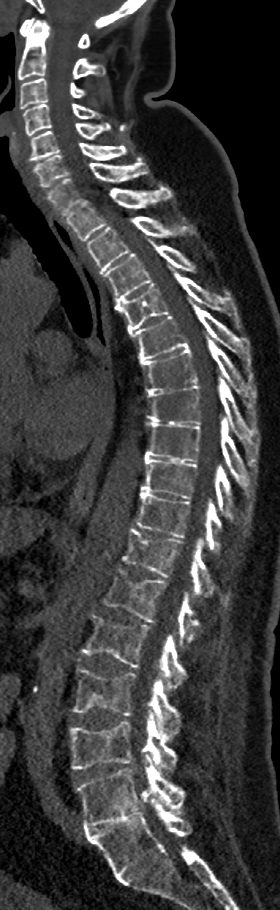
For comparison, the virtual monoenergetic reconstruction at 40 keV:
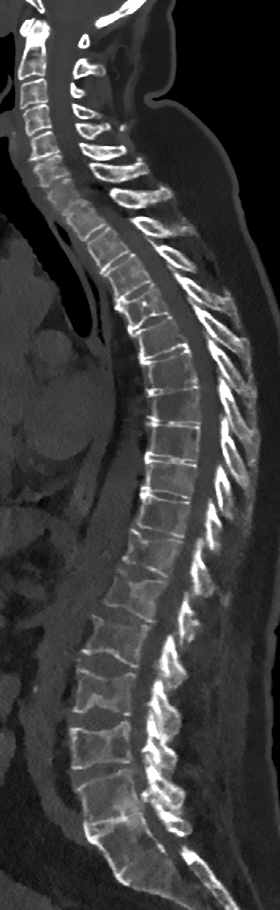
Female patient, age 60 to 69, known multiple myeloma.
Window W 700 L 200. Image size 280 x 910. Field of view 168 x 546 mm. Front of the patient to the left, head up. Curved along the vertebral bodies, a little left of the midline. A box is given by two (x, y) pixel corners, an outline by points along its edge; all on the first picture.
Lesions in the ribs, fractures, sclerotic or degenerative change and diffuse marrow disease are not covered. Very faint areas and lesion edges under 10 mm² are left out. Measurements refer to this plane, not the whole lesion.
First image: sagittal reconstruction of a spine CT, conventional reconstruction; unenhanced low-dose dual-energy scan.
The image shows C1 to L5.
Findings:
7 by 6 mm lytic lesion, at (26, 50)-(35, 59). Lytic lesion, 5 by 3 mm, at (29, 120)-(34, 127). Lytic lesion, 6 by 4 mm, at (37, 147)-(43, 154). 6 by 5 mm lytic lesion, at (65, 186)-(72, 194). 6 by 3 mm lytic lesion, at (92, 249)-(99, 255). Lytic lesion, 12 by 7 mm, in 2 parts (size of the first), (128, 303)-(140, 321) and (144, 308)-(150, 313); mean about 50 HU. 22 by 16 mm lytic lesion, in 3 parts (size of the first), (157, 392)-(188, 418), (170, 439)-(181, 454) and (157, 428)-(162, 437); mean about 40 HU. 16 by 6 mm lytic lesion, at (152, 465)-(176, 478); mean about 50 HU. Lytic lesion, 14 by 11 mm, at (143, 505)-(160, 524); mean about 50 HU. 16 by 6 mm lytic lesion, at (76, 733)-(86, 759); mean about 40 HU. 12 by 8 mm lytic lesion, at (112, 738)-(125, 756); mean about 40 HU. Lytic lesion, 18 by 11 mm, in 2 parts (size of the first), (84, 784)-(106, 813) and (107, 778)-(124, 793); mean about 60 HU. 11 by 8 mm lytic lesion, at (138, 832)-(154, 849); mean about -10 HU.
In all, 13 lytic lesions on this image. Largest: 22 by 16 mm.